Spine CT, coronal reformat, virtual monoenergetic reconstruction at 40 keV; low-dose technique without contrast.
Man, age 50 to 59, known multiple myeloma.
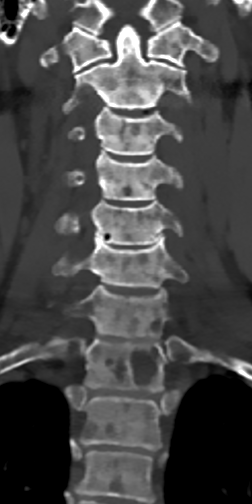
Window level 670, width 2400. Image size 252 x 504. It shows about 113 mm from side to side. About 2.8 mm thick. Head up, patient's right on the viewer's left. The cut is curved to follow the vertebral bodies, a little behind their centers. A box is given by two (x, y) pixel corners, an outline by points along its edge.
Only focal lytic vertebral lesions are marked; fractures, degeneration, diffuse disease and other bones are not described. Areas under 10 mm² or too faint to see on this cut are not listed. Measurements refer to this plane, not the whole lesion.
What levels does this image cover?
Vertebrae in view: C1 to T3.
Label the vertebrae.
C1: (39, 23)-(219, 71); C2: (62, 25)-(190, 112); C3: (68, 107)-(182, 155); C4: (66, 151)-(182, 200); C5: (56, 201)-(182, 244); C6: (54, 239)-(188, 288); C7: (66, 286)-(168, 338); T1: (84, 339)-(166, 392); T2: (80, 397)-(161, 449); T3: (76, 451)-(154, 502)
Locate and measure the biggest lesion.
18 mm osteolytic lesion, in 2 parts (size of the first), (131, 347)-(157, 384) and (115, 361)-(123, 377).
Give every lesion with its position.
- 4 mm osteolytic lesion, at (123, 187)-(131, 195).
- 6 mm osteolytic lesion, at (81, 302)-(92, 314).
- 18 mm osteolytic lesion, in 2 parts (size of the first), (131, 347)-(157, 384) and (115, 361)-(123, 377).
- 7 mm osteolytic lesion, at (84, 425)-(96, 437).
- 4 mm osteolytic lesion, at (107, 424)-(112, 432).
- 6 mm osteolytic lesion, at (109, 480)-(122, 490).